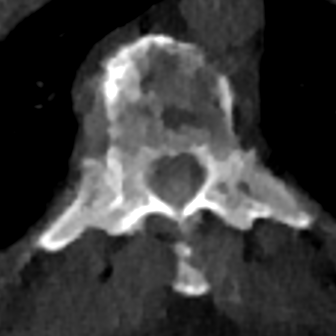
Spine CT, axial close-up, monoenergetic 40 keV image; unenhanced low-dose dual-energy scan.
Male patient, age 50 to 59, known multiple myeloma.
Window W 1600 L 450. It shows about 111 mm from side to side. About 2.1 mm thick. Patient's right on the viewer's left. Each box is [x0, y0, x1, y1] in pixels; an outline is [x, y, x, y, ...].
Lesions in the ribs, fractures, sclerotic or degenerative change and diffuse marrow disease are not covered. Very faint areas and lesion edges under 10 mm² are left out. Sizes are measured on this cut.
Region: thoracic spine.
The slice cuts parts of T10 and T11.
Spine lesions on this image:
| Label | Size on this cut | Position |
|---|---|---|
| osteolytic lesion | 12 by 8 mm | [161, 105, 195, 131] |